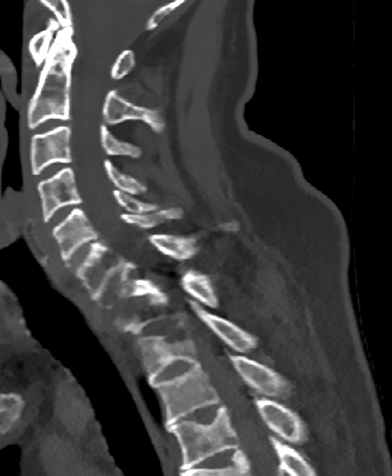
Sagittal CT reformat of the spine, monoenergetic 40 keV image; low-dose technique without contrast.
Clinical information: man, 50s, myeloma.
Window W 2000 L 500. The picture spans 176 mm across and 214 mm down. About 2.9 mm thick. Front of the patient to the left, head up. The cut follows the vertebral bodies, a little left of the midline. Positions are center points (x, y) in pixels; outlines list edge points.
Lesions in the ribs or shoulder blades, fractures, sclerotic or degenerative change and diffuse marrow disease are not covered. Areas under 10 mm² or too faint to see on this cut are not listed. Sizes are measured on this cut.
The image shows C1 to T5.
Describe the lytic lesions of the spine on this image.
Focal lytic lesion, 1.3 x 1.0 cm, at center (51, 86). Focal lytic lesion, 0.9 x 0.5 cm, at center (62, 191). Focal lytic lesion, 1.7 x 1.0 cm, seen as 5 separate areas, of which the first was measured, center (167, 330), outline (106, 252) (114, 254) (117, 262) (104, 272) (100, 282) (93, 289) (88, 283) (86, 272) (97, 263), outline (114, 275) (118, 276) (118, 287) (116, 289) (118, 298) (124, 301) (130, 297) (133, 298) (133, 303) (126, 309) (121, 306) (115, 307) (113, 305) (104, 304) (101, 300) (108, 288) (108, 281), center (148, 313) and center (137, 273). 0.8 x 0.6 cm focal lytic lesion, at center (151, 355). 0.6 x 0.6 cm focal lytic lesion, seen as 2 separate areas, of which the first was measured, center (189, 436) and center (206, 448). 1.1 x 0.6 cm focal lytic lesion, at center (230, 438).
In all, six focal lytic lesions on this image. Largest: 1.7 x 1.0 cm.